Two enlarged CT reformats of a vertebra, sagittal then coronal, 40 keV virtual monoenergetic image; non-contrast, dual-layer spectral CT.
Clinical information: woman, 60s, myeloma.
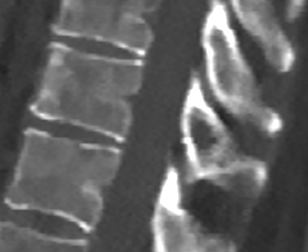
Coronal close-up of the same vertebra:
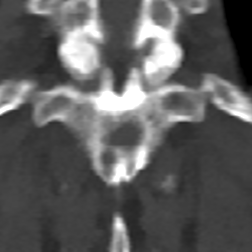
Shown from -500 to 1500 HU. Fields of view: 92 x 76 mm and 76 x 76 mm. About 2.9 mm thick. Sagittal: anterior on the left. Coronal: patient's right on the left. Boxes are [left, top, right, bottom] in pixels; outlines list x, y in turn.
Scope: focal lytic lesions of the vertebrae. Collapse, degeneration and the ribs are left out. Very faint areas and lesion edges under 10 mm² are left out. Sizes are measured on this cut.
The pictures show the thoracic spine.
Centered on T10. Also in view: T8, T9, T11 and T12.
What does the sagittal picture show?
| Finding | Size | Location |
|---|---|---|
| osteolytic lesion | 0.9 x 0.6 cm | outline [195, 122, 202, 122, 209, 127, 215, 138, 214, 143, 206, 148, 200, 148, 194, 142] |
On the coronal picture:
| Finding | Size | Location |
|---|---|---|
| osteolytic lesion | 1.0 x 0.7 cm | outline [124, 124, 134, 124, 141, 131, 139, 139, 132, 146, 122, 149, 110, 143, 110, 135] |
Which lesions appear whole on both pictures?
The lesion at [194, 122, 215, 148] (sagittal) is the one at [110, 124, 141, 149] (coronal): 6 mm front to back, 9 mm side to side, 8 mm tall.